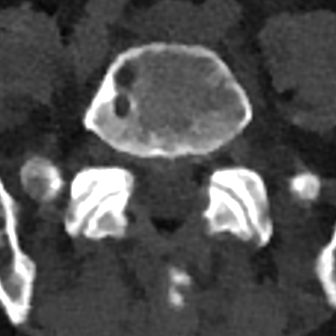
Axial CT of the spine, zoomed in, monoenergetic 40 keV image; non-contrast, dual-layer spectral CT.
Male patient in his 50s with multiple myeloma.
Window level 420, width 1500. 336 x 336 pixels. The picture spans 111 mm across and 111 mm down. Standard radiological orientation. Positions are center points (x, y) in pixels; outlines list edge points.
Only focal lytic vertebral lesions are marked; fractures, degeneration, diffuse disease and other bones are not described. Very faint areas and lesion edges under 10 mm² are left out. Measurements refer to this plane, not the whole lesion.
The slice lies in the lumbar spine.
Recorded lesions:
- Lytic lesion, 8 by 6 mm, seen as 2 separate areas, of which the first was measured, center (125, 77) and center (122, 105).